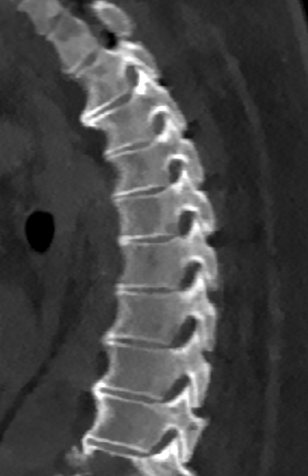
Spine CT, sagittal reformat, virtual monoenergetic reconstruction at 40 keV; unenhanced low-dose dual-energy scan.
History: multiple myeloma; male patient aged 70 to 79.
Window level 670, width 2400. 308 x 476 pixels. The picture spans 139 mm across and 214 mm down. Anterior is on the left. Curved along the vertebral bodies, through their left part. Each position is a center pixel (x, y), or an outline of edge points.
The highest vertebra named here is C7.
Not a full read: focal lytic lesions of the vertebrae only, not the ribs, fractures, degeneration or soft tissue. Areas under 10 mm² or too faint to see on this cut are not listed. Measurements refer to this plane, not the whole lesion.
Vertebrae in view: C7 to T10.
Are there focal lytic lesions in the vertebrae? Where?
[{"label": "focal lytic lesion", "size": "0.9 x 0.6 cm", "location": "center (152, 260)"},
{"label": "focal lytic lesion", "size": "partly shown", "location": "in 2 parts, center (112, 462) and center (66, 468)"}]